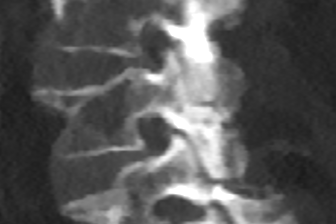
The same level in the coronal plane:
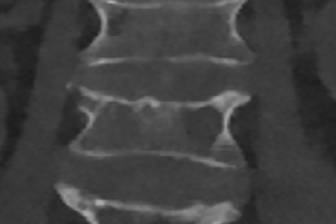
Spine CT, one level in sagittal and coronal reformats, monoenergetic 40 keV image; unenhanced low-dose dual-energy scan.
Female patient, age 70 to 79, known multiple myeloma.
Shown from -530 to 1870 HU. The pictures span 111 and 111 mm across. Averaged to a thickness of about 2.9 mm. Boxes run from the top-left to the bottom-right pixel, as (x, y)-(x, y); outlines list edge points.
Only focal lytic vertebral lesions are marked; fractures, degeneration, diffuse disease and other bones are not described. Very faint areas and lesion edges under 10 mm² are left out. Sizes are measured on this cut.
The pictures show the lumbar spine.
Centered on L3. Also in view: L2, L4 and L5.
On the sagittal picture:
18 x 14 mm lytic lesion, at (81, 85)-(124, 136). Lytic lesion, 7 x 4 mm, at (130, 193)-(141, 212).
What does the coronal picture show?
10 x 6 mm lytic lesion, at (107, 11)-(126, 35). Lytic lesion, 16 x 13 mm, at (181, 107)-(223, 155).
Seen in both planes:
Sagittal (81, 85)-(124, 136) matches coronal (181, 107)-(223, 155); AP 14 mm, transverse 14 mm, craniocaudal 17 mm.